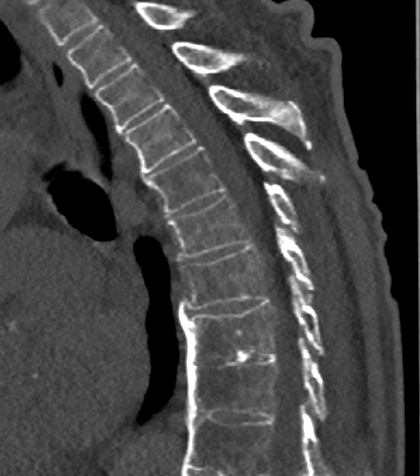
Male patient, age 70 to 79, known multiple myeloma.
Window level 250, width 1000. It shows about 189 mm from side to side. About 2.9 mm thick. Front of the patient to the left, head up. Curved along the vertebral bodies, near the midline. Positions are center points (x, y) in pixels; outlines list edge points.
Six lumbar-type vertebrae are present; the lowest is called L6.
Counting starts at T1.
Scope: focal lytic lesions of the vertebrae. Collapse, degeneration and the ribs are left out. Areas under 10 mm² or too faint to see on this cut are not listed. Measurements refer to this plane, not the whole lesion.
Sagittal CT reformat of the spine, standard (polyenergetic) image; unenhanced low-dose dual-energy scan.
Vertebrae in view: T1 to T10.
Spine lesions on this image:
Lytic lesion, 11 by 5 mm, at center (209, 279).
Lytic lesion, 16 by 10 mm, outline (211, 321) (219, 322) (220, 336) (224, 343) (225, 353) (209, 351) (201, 343) (201, 337) (204, 335) (205, 329); about 20 HU inside.
Lytic lesion, 25 by 18 mm, seen as 2 separate areas, of which the first was measured, outline (204, 422) (227, 427) (234, 434) (233, 438) (238, 437) (242, 432) (245, 432) (249, 437) (247, 441) (242, 443) (236, 440) (226, 443) (232, 454) (236, 453) (241, 457) (235, 465) (232, 461) (225, 461) (221, 457) (203, 460) (199, 456) (196, 451) (196, 434) and outline (206, 367) (214, 367) (217, 370) (232, 367) (238, 378) (230, 392) (231, 399) (226, 402) (221, 401) (211, 408) (206, 407) (199, 397) (199, 378) (201, 376) (199, 370); about 10 HU inside.